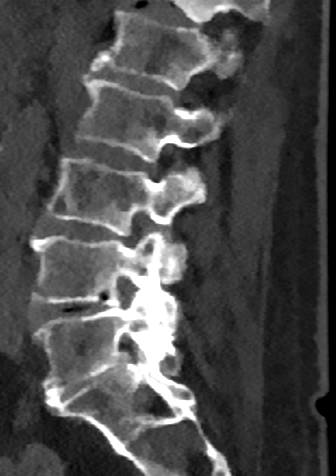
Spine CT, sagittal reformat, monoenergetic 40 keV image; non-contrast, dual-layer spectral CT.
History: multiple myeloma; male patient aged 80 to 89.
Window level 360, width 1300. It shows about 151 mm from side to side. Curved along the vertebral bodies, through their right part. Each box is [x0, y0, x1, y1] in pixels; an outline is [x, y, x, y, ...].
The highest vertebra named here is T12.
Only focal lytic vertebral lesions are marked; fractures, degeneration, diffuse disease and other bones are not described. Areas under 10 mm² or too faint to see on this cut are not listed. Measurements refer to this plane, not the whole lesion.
Vertebrae in view: T12 to L5.
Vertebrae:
T12: [172, 0, 269, 22]
L1: [92, 11, 241, 89]
L2: [77, 80, 220, 161]
L3: [48, 158, 204, 283]
L4: [32, 232, 178, 337]
L5: [34, 291, 178, 393]
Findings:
2.1 x 1.0 cm osteolytic lesion, outline [163, 34, 169, 34, 176, 37, 182, 45, 162, 53, 155, 63, 157, 70, 153, 73, 148, 73, 145, 70, 145, 65, 151, 59, 151, 50, 159, 42, 160, 37]. Osteolytic lesion, 0.9 x 0.6 cm, at [153, 114, 165, 133]. Osteolytic lesion, 0.8 x 0.6 cm, at [53, 196, 65, 213]. 1.8 x 1.0 cm osteolytic lesion, outline [91, 170, 97, 172, 98, 176, 91, 181, 83, 181, 85, 188, 89, 191, 89, 202, 85, 206, 79, 208, 79, 203, 73, 196, 72, 191, 73, 184, 77, 181, 77, 171, 84, 174]. Osteolytic lesion, 0.7 x 0.5 cm, at [75, 341, 85, 355].
Summary: five osteolytic lesions. The largest measures 2.1 x 1.0 cm.